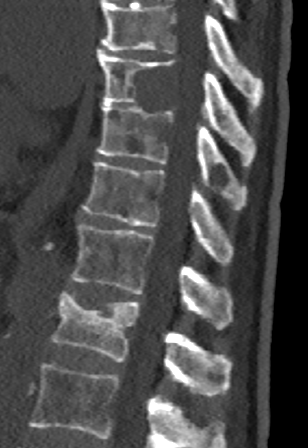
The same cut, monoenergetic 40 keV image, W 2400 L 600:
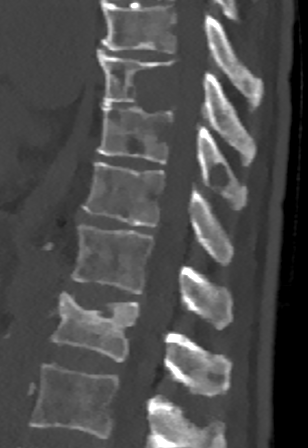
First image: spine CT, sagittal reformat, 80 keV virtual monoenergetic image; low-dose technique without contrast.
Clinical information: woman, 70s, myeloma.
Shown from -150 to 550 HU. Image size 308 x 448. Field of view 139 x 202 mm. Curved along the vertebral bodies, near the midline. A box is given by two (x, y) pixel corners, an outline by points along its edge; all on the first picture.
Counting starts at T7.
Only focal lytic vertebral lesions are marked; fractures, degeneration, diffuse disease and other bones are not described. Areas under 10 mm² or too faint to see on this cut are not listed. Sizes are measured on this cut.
Vertebrae in view: T7 to L2.
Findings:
| Finding | Size | Location |
|---|---|---|
| focal osteolytic lesion | 10 x 4 mm | (114, 21)-(122, 42) |
| focal osteolytic lesion | 27 x 13 mm | seen as 2 separate areas, of which the first was measured, (134, 61)-(186, 99) and (112, 66)-(124, 82) |
| focal osteolytic lesion | 5 x 4 mm | (110, 110)-(120, 118) |
| focal osteolytic lesion | 10 x 7 mm | (127, 135)-(143, 153) |
| focal osteolytic lesion | 9 x 5 mm | (156, 123)-(167, 142) |
| focal osteolytic lesion | 6 x 3 mm | (86, 255)-(98, 262) |
| focal osteolytic lesion | 9 x 4 mm | (110, 250)-(119, 269) |